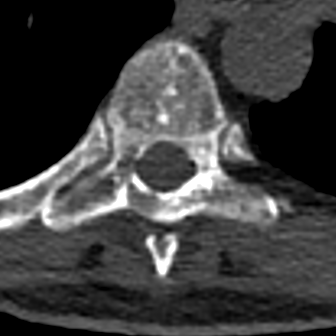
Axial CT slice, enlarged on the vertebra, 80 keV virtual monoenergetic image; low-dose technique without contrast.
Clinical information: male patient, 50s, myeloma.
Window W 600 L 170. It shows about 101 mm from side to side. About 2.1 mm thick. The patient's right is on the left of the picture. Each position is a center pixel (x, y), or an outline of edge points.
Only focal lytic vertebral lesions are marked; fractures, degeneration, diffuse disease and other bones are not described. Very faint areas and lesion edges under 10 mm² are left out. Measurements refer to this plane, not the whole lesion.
Region: thoracic spine.
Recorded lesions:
1.0 x 0.5 cm focal lytic lesion, at center (208, 114).
In all, one focal lytic lesion on this image.